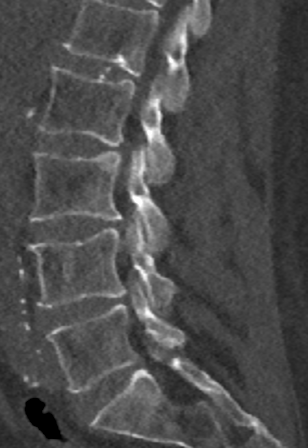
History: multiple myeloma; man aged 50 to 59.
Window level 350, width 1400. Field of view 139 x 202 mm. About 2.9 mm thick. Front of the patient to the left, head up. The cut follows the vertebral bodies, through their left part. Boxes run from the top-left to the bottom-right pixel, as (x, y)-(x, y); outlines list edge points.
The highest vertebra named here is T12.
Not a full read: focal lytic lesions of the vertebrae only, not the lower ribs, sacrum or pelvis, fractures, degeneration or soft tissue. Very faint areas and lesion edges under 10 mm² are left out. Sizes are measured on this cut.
Spine CT, sagittal reformat, standard (polyenergetic) image; low-dose technique without contrast.
Vertebrae in view: T12 to L5.
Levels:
T12: (146, 0)-(212, 36)
L1: (63, 0)-(190, 110)
L2: (37, 67)-(173, 182)
L3: (30, 148)-(168, 251)
L4: (28, 213)-(175, 311)
L5: (46, 287)-(185, 392)
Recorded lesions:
- Focal osteolytic lesion, 12 x 9 mm, at (108, 29)-(131, 51); about 0 HU inside.
- Focal osteolytic lesion, 18 x 9 mm, at (43, 249)-(62, 286); about 10 HU inside.